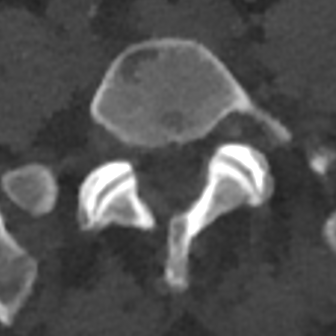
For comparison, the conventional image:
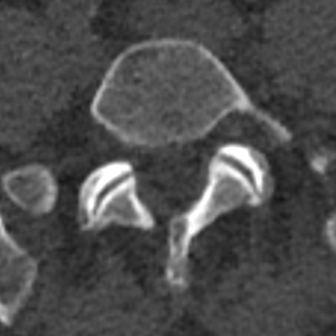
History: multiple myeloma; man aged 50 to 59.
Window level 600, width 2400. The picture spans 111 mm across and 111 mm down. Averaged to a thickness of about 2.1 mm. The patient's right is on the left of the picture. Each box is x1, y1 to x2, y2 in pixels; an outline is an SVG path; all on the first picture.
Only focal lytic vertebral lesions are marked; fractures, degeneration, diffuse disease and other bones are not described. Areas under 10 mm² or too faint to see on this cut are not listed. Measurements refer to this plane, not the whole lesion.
Top picture: axial CT slice, enlarged on the vertebra, virtual monoenergetic reconstruction at 40 keV; non-contrast, dual-layer spectral CT.
The slice lies in the lumbar spine.
Vertebra: x1=91 y1=38 x2=290 y2=286.
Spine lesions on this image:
14 mm osteolytic lesion, outline M136 50H156L157 54L151 60L139 61L137 70L130 75H124L120 71L123 60Z.
Summary: one osteolytic lesion.